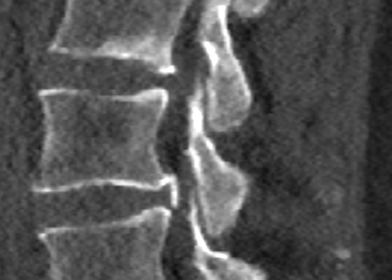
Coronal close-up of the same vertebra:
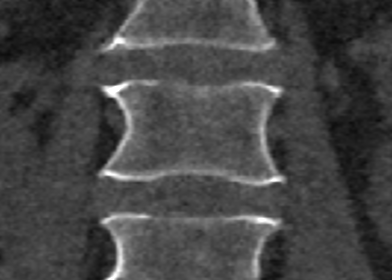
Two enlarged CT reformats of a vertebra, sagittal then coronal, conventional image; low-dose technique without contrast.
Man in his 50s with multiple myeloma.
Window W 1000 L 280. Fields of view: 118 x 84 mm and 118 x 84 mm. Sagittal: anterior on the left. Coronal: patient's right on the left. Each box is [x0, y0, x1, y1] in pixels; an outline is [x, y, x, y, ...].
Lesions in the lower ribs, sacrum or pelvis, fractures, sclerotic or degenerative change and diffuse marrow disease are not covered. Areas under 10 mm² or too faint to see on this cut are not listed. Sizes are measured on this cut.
Region: lumbar spine.
The pictures are centered on L3. Also in view: L1, L2 and L4.
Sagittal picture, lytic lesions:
Focal lytic lesion, 1.3 x 1.0 cm, outline [80, 103, 85, 104, 85, 112, 90, 118, 96, 120, 108, 115, 116, 124, 111, 130, 103, 131, 100, 138, 92, 138, 87, 142, 82, 137, 75, 136, 74, 123, 77, 119, 77, 105].
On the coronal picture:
- Focal lytic lesion, partly visible, outline [217, 0, 221, 4, 222, 12, 227, 16, 222, 20, 216, 36, 204, 37, 198, 23, 202, 19, 202, 13, 207, 12, 208, 4, 212, 9, 216, 6].
- Focal lytic lesion, 1.1 x 0.8 cm, outline [152, 92, 167, 98, 173, 108, 170, 112, 173, 114, 171, 120, 155, 129, 149, 128, 151, 118, 147, 114, 147, 110, 155, 103, 151, 96].
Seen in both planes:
The lesion at [74, 103, 116, 142] (sagittal) is the one at [147, 92, 173, 129] (coronal): 13 mm front to back, 8 mm side to side, 12 mm tall.